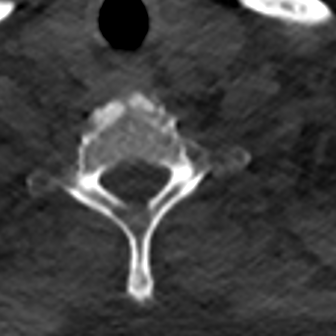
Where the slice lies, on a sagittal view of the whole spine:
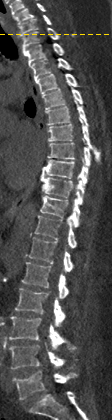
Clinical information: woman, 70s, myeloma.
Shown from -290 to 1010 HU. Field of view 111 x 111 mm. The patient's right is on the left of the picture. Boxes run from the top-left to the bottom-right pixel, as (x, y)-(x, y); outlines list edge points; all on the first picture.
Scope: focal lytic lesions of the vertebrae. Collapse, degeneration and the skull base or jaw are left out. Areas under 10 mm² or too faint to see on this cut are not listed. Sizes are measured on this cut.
First image: spine CT, axial close-up, standard (polyenergetic) image; low-dose, no contrast.
The slice cuts parts of C6 and C7.
C7 lies at (29, 118)-(249, 300).
Spine lesions on this image:
No focal lytic lesion is marked on this image.